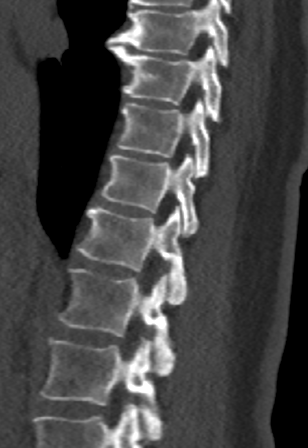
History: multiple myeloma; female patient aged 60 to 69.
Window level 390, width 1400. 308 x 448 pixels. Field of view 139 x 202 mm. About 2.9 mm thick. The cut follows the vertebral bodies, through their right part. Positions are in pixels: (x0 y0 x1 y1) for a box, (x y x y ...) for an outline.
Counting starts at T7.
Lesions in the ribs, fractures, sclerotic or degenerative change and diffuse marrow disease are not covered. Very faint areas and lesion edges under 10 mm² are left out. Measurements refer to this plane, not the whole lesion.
Sagittal CT reformat of the spine, conventional reconstruction; non-contrast, dual-layer spectral CT.
Vertebrae in view: T7 to L3.
Recorded lesions:
No lytic lesion is recorded on this cut.